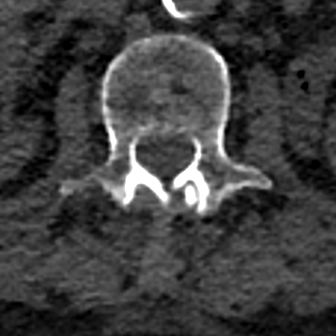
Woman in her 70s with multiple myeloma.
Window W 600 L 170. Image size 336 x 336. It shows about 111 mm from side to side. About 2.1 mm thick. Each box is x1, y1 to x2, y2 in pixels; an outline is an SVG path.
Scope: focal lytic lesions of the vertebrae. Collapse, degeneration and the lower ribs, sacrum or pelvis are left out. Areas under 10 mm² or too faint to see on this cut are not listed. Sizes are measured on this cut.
Transverse CT image centered on the spine, conventional image; low-dose technique without contrast.
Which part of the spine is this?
Lumbar spine.
Level: L2.
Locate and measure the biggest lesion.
Osteolytic lesion, 15 x 11 mm, outline M132 84L146 87V103L149 107V110L143 111L136 120H131L118 111H113L106 104L107 100L113 97L120 105L124 100L122 92H126Z; mean about 10 HU.
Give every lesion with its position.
Osteolytic lesion, 15 x 11 mm, outline M132 84L146 87V103L149 107V110L143 111L136 120H131L118 111H113L106 104L107 100L113 97L120 105L124 100L122 92H126Z; mean about 10 HU.
Osteolytic lesion, 8 x 6 mm, outline M118 157H128L129 167L119 179H116L112 175V161Z.